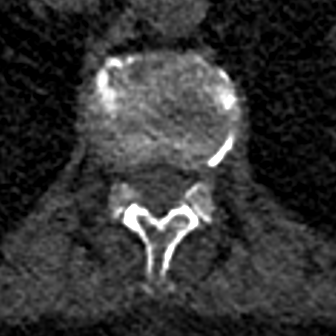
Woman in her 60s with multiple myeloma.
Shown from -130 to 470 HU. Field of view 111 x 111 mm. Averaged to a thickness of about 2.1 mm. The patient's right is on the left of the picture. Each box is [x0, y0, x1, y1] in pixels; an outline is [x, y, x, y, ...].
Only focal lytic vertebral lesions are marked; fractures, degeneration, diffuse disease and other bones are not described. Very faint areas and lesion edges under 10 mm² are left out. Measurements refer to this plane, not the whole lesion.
Axial CT slice, enlarged on the vertebra, standard (polyenergetic) image; unenhanced low-dose dual-energy scan.
The slice lies in the thoracic and lumbar spine.
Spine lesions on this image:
No lytic lesion was outlined on this cut.